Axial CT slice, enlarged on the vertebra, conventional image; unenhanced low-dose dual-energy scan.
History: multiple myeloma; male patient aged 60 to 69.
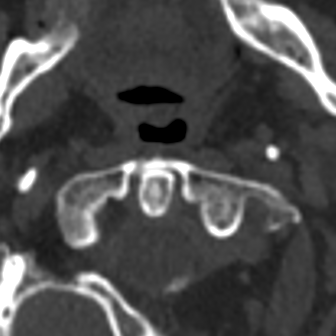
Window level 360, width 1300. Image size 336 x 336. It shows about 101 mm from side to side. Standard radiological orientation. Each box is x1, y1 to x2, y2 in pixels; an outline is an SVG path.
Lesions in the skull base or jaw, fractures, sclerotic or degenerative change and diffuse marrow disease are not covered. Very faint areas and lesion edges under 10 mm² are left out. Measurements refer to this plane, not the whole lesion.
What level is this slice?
The slice cuts parts of C1 and C2.
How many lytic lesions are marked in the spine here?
No lytic lesion is recorded on this cut.